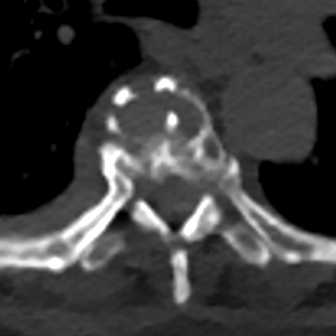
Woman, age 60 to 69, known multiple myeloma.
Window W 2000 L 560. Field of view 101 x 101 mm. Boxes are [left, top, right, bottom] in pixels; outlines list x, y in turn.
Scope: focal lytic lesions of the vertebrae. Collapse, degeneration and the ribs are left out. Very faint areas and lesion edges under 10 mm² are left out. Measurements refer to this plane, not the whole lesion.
Transverse CT image centered on the spine, monoenergetic 40 keV image; low-dose, no contrast.
Thoracic spine.
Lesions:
Focal lytic lesion, 2.6 x 1.9 cm, seen as 2 separate areas, of which the first was measured, outline [143, 88, 157, 93, 167, 91, 188, 101, 202, 116, 198, 132, 187, 138, 178, 129, 180, 118, 168, 110, 163, 115, 163, 131, 139, 136, 137, 141, 143, 144, 143, 148, 139, 155, 131, 154, 120, 139, 122, 130, 115, 110, 132, 101] and [206, 141, 218, 157].
In all, one focal lytic lesion on this image.